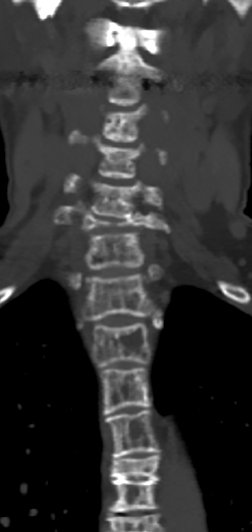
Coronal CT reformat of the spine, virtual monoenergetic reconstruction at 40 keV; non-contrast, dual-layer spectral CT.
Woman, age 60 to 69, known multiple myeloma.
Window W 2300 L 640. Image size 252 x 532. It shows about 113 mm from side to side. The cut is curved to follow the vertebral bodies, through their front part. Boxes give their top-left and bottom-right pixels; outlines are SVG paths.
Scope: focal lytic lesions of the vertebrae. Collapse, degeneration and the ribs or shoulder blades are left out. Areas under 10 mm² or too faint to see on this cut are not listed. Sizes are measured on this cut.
Levels shown: C1 to T7.
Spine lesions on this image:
| Label | Size on this cut | Position |
|---|---|---|
| focal osteolytic lesion | 18 x 9 mm | x1=92 y1=244 x2=128 y2=264 |
| focal osteolytic lesion | 7 x 6 mm | seen as 2 separate areas, of which the first was measured, x1=125 y1=294 x2=139 y2=308 and x1=111 y1=299 x2=119 y2=307 |
| focal osteolytic lesion | 5 x 3 mm | x1=97 y1=348 x2=103 y2=358 |
| focal osteolytic lesion | 16 x 12 mm | x1=112 y1=329 x2=144 y2=355 |
| focal osteolytic lesion | 8 x 5 mm | seen as 2 separate areas, of which the first was measured, x1=120 y1=384 x2=134 y2=398 and x1=110 y1=391 x2=119 y2=403 |
| focal osteolytic lesion | 14 x 8 mm | x1=129 y1=418 x2=149 y2=446 |
| focal osteolytic lesion | 8 x 5 mm | x1=127 y1=485 x2=139 y2=502 |